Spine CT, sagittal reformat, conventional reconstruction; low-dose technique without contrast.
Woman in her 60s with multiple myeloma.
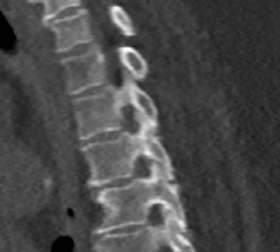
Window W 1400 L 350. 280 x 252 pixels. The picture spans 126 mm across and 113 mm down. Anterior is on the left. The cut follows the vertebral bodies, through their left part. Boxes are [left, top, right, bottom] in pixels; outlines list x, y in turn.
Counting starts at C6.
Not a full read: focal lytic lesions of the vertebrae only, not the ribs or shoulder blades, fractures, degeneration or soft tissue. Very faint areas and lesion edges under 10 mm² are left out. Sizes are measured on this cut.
The image shows C6 to T5.
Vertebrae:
C6: [30, 0, 80, 22]
C7: [44, 5, 133, 51]
T1: [61, 45, 148, 93]
T2: [73, 79, 157, 139]
T3: [82, 117, 174, 186]
T4: [95, 164, 186, 232]
T5: [95, 213, 195, 251]
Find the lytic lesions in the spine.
Focal lytic lesion, 10 mm, at [69, 62, 87, 77].
Total: one focal lytic lesion.